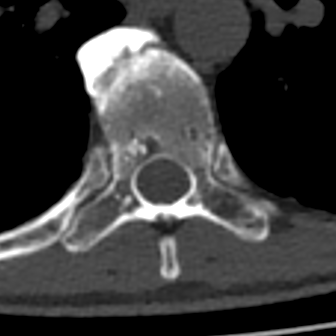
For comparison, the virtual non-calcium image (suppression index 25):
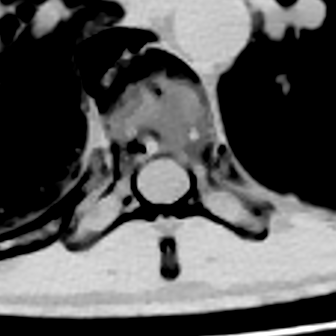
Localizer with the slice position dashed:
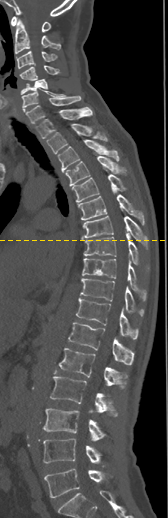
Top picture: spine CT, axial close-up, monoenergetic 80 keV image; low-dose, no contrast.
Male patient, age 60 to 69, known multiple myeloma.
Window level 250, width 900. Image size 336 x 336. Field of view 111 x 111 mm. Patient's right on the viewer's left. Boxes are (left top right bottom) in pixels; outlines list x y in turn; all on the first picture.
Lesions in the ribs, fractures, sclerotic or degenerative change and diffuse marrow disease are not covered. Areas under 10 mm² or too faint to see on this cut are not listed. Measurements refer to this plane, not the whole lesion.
Levels in the slice: T7 and T8.
T8 lies at (63 29 266 250).
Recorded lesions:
- 5 mm focal lytic lesion, at (146 140 157 154).